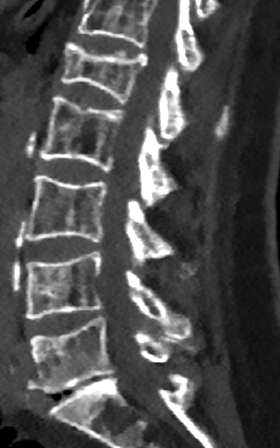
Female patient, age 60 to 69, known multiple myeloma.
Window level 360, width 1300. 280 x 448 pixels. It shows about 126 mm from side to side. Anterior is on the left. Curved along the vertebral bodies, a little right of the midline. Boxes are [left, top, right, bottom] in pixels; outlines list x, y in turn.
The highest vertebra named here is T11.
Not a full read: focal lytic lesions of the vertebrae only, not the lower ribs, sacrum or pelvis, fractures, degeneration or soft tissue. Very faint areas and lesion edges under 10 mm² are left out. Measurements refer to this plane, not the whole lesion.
Sagittal CT reformat of the spine, virtual monoenergetic reconstruction at 40 keV; non-contrast, dual-layer spectral CT.
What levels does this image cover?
Vertebrae in view: T11 to L5.
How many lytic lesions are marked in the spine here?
Seven osteolytic lesions.
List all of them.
- Partly shown osteolytic lesion, in 3 parts, [119, 0, 142, 25], [87, 14, 103, 30] and [96, 0, 112, 12].
- 6 by 5 mm osteolytic lesion, at [83, 62, 94, 74].
- 17 by 11 mm osteolytic lesion, in 4 parts (size of the first), [72, 118, 97, 153], [100, 128, 111, 162], [57, 106, 72, 123] and [54, 137, 62, 151].
- 24 by 15 mm osteolytic lesion, outline [47, 183, 55, 186, 58, 193, 45, 204, 45, 209, 48, 210, 50, 204, 62, 205, 66, 202, 69, 206, 64, 215, 64, 223, 66, 226, 63, 229, 50, 229, 40, 233, 33, 233, 35, 217, 39, 210, 39, 200, 42, 197, 46, 198, 48, 196, 46, 194].
- 20 by 6 mm osteolytic lesion, in 3 parts (size of the first), [83, 260, 97, 305], outline [74, 265, 76, 265, 79, 270, 77, 274, 77, 291, 79, 293, 77, 301, 79, 304, 72, 305, 65, 302, 60, 306, 54, 306, 52, 304, 53, 302, 67, 297, 67, 294, 74, 284, 74, 276, 72, 274, 72, 266] and [35, 298, 47, 309].
- 12 by 8 mm osteolytic lesion, at [39, 351, 60, 377].
- 16 by 9 mm osteolytic lesion, at [80, 326, 99, 360].